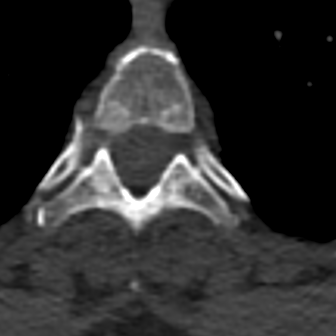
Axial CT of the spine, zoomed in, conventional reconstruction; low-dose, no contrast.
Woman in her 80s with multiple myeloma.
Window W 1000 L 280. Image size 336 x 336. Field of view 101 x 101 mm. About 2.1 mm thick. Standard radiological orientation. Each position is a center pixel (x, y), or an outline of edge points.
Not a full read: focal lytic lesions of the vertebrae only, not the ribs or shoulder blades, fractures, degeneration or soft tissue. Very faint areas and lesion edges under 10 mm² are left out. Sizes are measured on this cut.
Region: thoracic spine.
The slice cuts parts of T3 and T4.
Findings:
No lytic lesion was outlined on this cut.